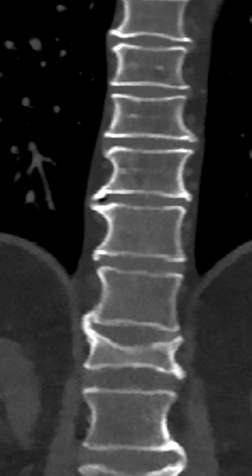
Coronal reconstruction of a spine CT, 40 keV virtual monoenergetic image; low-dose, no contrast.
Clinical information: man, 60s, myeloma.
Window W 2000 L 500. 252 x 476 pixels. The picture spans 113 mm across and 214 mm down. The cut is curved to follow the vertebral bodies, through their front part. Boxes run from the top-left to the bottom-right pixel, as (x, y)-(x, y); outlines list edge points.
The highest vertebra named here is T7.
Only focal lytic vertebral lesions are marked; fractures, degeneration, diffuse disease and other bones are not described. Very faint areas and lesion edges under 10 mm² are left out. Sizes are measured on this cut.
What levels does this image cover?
Vertebrae in view: T7 to L3.
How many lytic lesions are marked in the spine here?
Two lytic lesions.
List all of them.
- Lytic lesion, 10 x 4 mm, at (148, 70)-(167, 79).
- Lytic lesion, 6 x 5 mm, seen as 2 separate areas, of which the first was measured, (135, 174)-(145, 184) and (155, 174)-(166, 182).